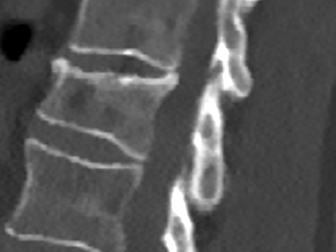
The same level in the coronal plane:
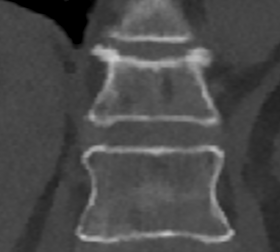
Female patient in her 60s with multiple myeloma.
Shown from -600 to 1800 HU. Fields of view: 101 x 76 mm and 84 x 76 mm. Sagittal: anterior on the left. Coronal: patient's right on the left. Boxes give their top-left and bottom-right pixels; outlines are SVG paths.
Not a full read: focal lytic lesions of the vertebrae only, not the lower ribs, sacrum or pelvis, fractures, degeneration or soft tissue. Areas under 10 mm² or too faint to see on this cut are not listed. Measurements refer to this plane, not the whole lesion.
Sagittal and coronal CT close-ups of one vertebra, monoenergetic 40 keV image; unenhanced low-dose dual-energy scan.
The pictures show the thoracic and lumbar spine.
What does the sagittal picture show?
- Lytic lesion, 1.0 x 0.6 cm, outline M77 83H87L95 90L92 97L85 101V111L81 112L74 111L68 101L77 90Z.
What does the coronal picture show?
Lytic lesion, 0.9 x 0.4 cm, at x1=161 y1=71 x2=175 y2=100.
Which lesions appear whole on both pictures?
The lesion at x1=68 y1=83 x2=95 y2=112 (sagittal) is the one at x1=161 y1=71 x2=175 y2=100 (coronal): 8 mm front to back, 4 mm side to side, 9 mm tall.